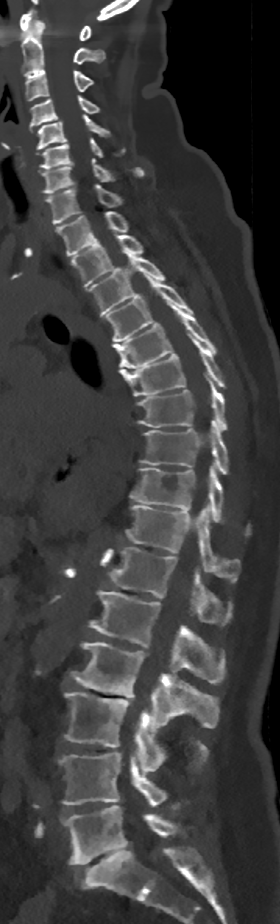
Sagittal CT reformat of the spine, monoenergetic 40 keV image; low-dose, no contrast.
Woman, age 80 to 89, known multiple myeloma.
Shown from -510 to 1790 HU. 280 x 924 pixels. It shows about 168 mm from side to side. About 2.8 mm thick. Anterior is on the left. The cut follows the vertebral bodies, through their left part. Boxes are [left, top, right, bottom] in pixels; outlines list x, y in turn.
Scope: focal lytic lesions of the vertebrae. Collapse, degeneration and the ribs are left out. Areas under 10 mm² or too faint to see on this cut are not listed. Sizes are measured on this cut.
Levels shown: C1 to L5.
Levels:
C1: [20, 10, 91, 41]; C2: [22, 20, 105, 76]; C3: [25, 70, 93, 101]; C4: [30, 95, 99, 126]; C5: [36, 115, 110, 149]; C6: [40, 137, 124, 169]; C7: [42, 158, 143, 192]; T1: [46, 185, 119, 222]; T2: [56, 212, 127, 254]; T3: [72, 236, 143, 286]; T4: [89, 255, 164, 314]; T5: [106, 276, 191, 341]; T6: [113, 308, 214, 368]; T7: [120, 339, 224, 395]; T8: [138, 385, 227, 429]; T9: [141, 421, 228, 474]; T10: [130, 468, 250, 533]; T11: [126, 505, 241, 581]; T12: [108, 547, 231, 625]; L1: [89, 591, 224, 683]; L2: [72, 643, 219, 729]; L3: [64, 693, 208, 772]; L4: [59, 753, 166, 806]; L5: [66, 805, 189, 864]
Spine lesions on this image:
Lytic lesion, 11 x 9 mm, at [162, 475, 177, 490]. Lytic lesion, 16 x 6 mm, at [97, 663, 122, 672]. Lytic lesion, 12 x 8 mm, at [76, 711, 95, 724].
Total: three lytic lesions. The largest measures 16 x 6 mm.